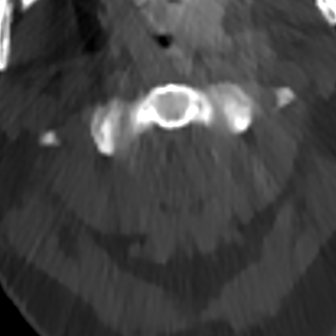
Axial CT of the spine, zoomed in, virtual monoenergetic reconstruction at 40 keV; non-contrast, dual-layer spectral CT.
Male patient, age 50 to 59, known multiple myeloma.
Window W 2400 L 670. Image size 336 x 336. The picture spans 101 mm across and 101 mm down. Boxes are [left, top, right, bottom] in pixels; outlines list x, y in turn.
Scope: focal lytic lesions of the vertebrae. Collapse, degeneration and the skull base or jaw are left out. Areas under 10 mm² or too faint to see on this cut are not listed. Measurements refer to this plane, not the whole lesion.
Levels in the slice: C1 and C2.
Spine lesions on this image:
No lytic lesion is recorded on this cut.